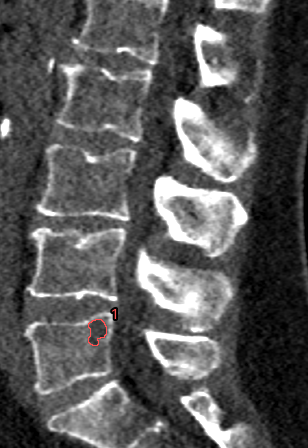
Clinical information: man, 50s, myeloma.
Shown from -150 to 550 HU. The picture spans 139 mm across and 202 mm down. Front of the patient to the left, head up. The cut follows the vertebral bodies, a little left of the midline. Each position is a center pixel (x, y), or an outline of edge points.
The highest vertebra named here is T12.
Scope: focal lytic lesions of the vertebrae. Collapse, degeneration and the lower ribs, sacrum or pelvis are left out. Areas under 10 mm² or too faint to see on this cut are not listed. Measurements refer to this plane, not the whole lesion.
Spine CT, sagittal reformat, conventional image; non-contrast, dual-layer spectral CT.
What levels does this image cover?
The image shows T12 to L5.
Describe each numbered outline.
1. 12 mm osteolytic lesion, at center (97, 332).